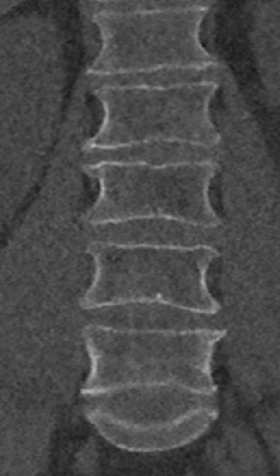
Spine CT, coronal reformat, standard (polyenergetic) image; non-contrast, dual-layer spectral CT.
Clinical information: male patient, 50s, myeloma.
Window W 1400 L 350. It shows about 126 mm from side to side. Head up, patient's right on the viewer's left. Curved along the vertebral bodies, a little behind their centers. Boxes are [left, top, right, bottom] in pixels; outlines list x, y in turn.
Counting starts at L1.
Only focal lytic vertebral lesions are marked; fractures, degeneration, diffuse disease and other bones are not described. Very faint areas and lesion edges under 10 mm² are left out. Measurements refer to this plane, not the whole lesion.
Vertebrae in view: L1 to L5.
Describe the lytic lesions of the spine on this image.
No lytic lesion is recorded on this cut.